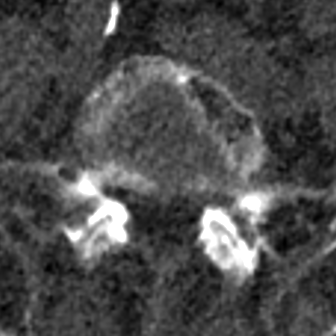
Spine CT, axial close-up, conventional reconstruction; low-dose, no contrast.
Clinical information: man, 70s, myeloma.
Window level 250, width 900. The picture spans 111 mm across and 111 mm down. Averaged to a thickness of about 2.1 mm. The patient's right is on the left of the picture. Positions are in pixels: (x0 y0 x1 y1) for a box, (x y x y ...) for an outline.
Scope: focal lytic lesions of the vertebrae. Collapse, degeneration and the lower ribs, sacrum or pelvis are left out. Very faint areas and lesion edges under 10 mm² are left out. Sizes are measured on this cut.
The slice lies in the lumbar spine.
The vertebra's cross-section is at (82 56 265 283).
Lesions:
- 14 x 6 mm lytic lesion, outline (192 83 203 85 216 94 215 102 220 110 217 116 211 114 200 97 192 92); mean about -40 HU.
- 6 x 5 mm lytic lesion, at (233 113 250 131).